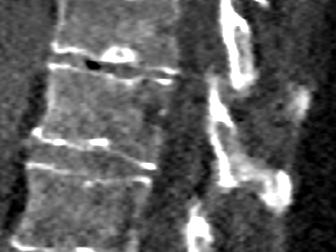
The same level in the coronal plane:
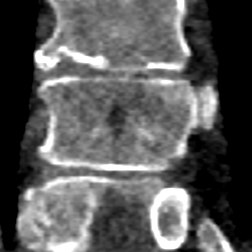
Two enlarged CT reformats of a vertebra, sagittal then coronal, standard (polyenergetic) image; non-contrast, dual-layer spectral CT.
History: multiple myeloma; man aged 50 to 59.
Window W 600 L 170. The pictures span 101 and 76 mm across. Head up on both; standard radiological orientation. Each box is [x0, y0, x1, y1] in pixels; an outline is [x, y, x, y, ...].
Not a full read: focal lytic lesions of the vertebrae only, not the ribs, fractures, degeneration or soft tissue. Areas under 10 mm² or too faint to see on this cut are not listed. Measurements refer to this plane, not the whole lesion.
The pictures show the thoracic spine.
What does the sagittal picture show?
Lytic lesion, 0.9 x 0.6 cm, outline [148, 103, 157, 104, 161, 117, 160, 126, 156, 126, 153, 132, 144, 128, 142, 120, 142, 112].
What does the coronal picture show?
0.9 x 0.6 cm lytic lesion, outline [113, 105, 118, 105, 124, 111, 124, 132, 117, 135, 113, 133, 106, 120].
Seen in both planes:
Sagittal [142, 103, 161, 132] matches coronal [106, 105, 124, 135]; AP 6 mm, transverse 6 mm, craniocaudal 9 mm.